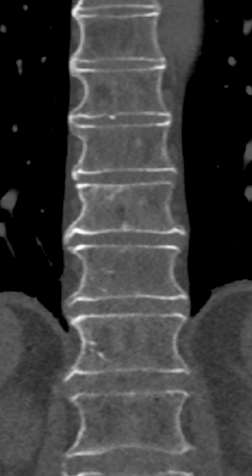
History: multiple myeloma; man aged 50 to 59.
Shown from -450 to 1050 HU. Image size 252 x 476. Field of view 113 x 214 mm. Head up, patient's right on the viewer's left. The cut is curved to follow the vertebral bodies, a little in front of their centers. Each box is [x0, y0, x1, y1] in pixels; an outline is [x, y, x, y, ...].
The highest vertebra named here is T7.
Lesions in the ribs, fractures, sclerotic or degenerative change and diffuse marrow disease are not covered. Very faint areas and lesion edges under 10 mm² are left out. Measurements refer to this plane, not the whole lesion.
Coronal reconstruction of a spine CT, standard (polyenergetic) image; low-dose technique without contrast.
The image shows T7 to L3.
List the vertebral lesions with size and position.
| Label | Size on this cut | Position |
|---|---|---|
| lytic lesion | 21 x 13 mm | [87, 20, 132, 51] |
| lytic lesion | 10 x 6 mm | [96, 85, 112, 102] |
| lytic lesion | 10 x 4 mm | [143, 140, 152, 162] |
| lytic lesion | 5 x 3 mm | [148, 197, 157, 205] |
| lytic lesion | 14 x 8 mm | seen as 2 separate areas, of which the first was measured, [96, 328, 112, 357] and [125, 325, 134, 347] |
| lytic lesion | 9 x 6 mm | [154, 354, 171, 367] |